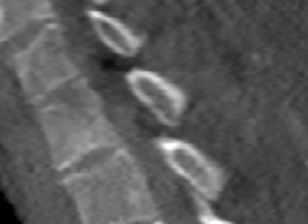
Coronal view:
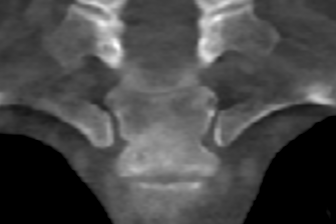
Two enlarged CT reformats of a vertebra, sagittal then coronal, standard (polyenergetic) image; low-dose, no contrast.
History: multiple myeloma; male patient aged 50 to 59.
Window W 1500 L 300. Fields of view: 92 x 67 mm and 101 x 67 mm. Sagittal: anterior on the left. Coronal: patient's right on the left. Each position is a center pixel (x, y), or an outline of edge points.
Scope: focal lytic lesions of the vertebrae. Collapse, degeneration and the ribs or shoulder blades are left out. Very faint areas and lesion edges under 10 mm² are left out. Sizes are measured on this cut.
Cervical and thoracic spine.
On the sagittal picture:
| Finding | Size | Location |
|---|---|---|
| osteolytic lesion | 0.9 x 0.5 cm | center (72, 98) |
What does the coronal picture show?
| Label | Size on this cut | Position |
|---|---|---|
| osteolytic lesion | 1.1 x 0.7 cm, attenuation near 80 HU | center (136, 111) |
| osteolytic lesion | 1.0 x 0.6 cm, attenuation near 80 HU | center (187, 106) |
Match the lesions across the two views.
The lesion at center (72, 98) (sagittal) is the one at center (187, 106) (coronal): 8 mm front to back, 10 mm side to side, 6 mm tall.